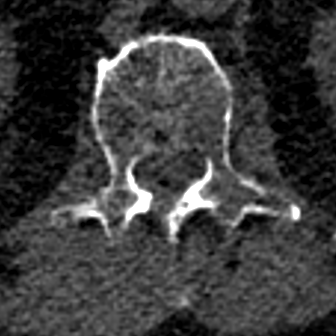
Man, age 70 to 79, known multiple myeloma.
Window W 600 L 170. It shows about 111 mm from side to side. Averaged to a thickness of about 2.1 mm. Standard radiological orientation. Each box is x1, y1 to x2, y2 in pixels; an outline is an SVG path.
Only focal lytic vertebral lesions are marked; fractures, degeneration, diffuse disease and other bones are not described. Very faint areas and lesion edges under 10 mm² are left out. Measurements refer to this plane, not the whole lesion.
Spine CT, axial close-up, standard (polyenergetic) image; low-dose, no contrast.
Lumbar spine.
Recorded lesions:
Lytic lesion, 12 mm, at x1=99 y1=107 x2=133 y2=136. 18 mm lytic lesion, at x1=185 y1=113 x2=222 y2=164.
Summary: two lytic lesions. Largest: 18 mm.